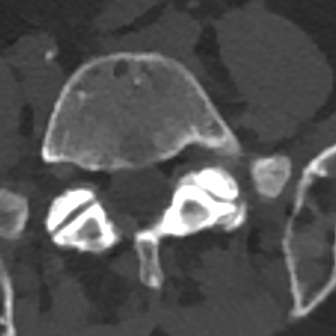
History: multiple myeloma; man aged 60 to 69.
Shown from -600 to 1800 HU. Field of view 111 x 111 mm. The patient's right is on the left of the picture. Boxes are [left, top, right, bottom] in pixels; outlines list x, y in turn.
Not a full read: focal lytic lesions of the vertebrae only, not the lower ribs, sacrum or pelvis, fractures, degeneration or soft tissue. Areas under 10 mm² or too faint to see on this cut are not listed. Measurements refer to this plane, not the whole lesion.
Axial CT of the spine, zoomed in, 40 keV virtual monoenergetic image; non-contrast, dual-layer spectral CT.
Lumbar spine.
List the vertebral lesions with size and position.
[{"label": "focal osteolytic lesion", "size": "6 x 4 mm", "location": "[114, 61, 127, 77]"}]